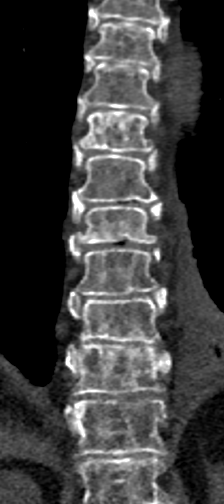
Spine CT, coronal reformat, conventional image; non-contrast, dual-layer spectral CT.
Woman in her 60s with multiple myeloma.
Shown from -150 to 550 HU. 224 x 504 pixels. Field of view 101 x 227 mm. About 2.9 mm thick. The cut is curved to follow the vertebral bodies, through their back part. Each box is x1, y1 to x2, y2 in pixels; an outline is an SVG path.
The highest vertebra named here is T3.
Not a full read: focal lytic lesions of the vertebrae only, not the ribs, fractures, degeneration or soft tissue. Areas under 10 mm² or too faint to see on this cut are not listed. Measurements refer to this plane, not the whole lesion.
The image shows T3 to L1.
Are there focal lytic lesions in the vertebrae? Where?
Lytic lesion, 5 by 4 mm, at x1=125 y1=179 x2=133 y2=188. 7 by 5 mm lytic lesion, at x1=91 y1=212 x2=101 y2=225. Lytic lesion, 14 by 7 mm, at x1=134 y1=259 x2=152 y2=287; mean about 70 HU. 9 by 5 mm lytic lesion, at x1=138 y1=303 x2=149 y2=320. 10 by 6 mm lytic lesion, at x1=85 y1=349 x2=99 y2=370; mean about 60 HU. Lytic lesion, 14 by 8 mm, at x1=137 y1=368 x2=167 y2=386; mean about 80 HU. 13 by 6 mm lytic lesion, at x1=136 y1=415 x2=150 y2=442; mean about 30 HU.
Total: seven lytic lesions.